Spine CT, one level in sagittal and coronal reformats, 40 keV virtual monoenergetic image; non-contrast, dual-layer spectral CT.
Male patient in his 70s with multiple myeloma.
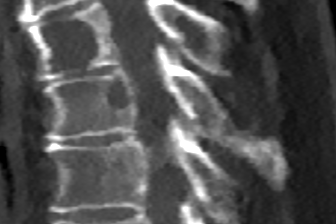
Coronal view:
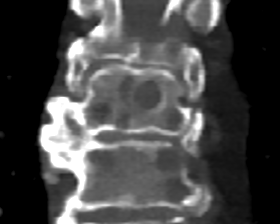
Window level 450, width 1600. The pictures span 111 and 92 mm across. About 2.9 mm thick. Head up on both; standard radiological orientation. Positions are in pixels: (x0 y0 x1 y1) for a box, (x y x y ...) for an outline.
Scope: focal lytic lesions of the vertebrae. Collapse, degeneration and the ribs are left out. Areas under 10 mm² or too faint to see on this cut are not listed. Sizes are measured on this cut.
Region: thoracic spine.
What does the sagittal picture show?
Focal osteolytic lesion, 19 by 16 mm, at (43 20 97 71). 9 by 6 mm focal osteolytic lesion, at (108 81 127 108).
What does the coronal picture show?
Focal osteolytic lesion, 12 by 7 mm, at (160 14 183 50). Focal osteolytic lesion, 7 by 6 mm, at (91 103 109 121). 14 by 10 mm focal osteolytic lesion, at (119 75 159 110). Focal osteolytic lesion, 6 by 4 mm, at (167 112 180 129). Focal osteolytic lesion, 8 by 6 mm, at (90 152 112 171). 9 by 8 mm focal osteolytic lesion, seen as 2 separate areas, of which the first was measured, (156 148 180 171) and (166 177 189 202).
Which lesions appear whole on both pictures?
Sagittal (108 81 127 108) matches coronal (119 75 159 110); AP 6 mm, transverse 13 mm, craniocaudal 12 mm.